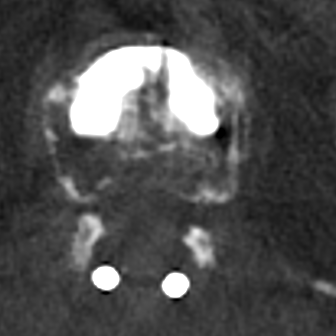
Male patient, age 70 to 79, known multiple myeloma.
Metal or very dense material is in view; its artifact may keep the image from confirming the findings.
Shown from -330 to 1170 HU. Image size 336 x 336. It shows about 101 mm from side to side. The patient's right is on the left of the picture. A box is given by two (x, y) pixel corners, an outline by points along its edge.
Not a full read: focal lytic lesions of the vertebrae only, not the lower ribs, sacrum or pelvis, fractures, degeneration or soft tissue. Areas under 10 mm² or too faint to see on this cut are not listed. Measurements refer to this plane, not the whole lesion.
Axial CT slice, enlarged on the vertebra, conventional image; non-contrast, dual-layer spectral CT.
The slice lies in the lumbar spine.
The vertebra's cross-section is at (43, 43)-(247, 266).
Lesions:
No focal lytic lesion is marked on this image.